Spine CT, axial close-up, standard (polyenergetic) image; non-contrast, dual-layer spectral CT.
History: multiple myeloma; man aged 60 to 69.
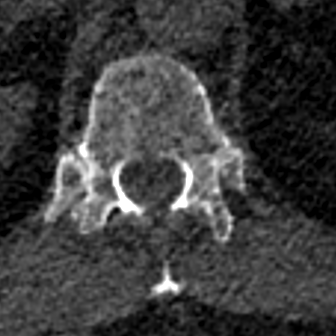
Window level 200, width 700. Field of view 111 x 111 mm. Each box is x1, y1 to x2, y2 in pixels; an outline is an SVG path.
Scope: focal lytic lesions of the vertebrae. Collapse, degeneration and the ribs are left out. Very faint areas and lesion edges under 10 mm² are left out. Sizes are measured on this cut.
Thoracic spine.
The slice cuts parts of T11 and T12.
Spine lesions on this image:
| Label | Size on this cut | Position |
|---|---|---|
| lytic lesion | 5 x 3 mm | x1=131 y1=69 x2=144 y2=79 |
| lytic lesion | 12 x 5 mm, about 40 HU inside | outline M173 86H179L182 89L179 99L174 101L170 108L155 113L160 96Z |